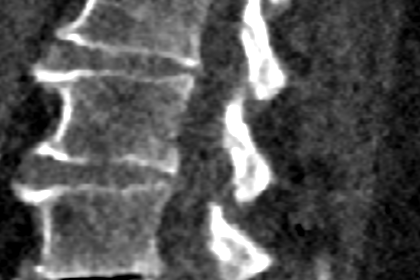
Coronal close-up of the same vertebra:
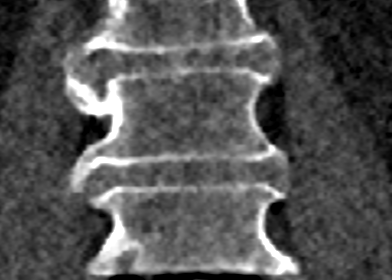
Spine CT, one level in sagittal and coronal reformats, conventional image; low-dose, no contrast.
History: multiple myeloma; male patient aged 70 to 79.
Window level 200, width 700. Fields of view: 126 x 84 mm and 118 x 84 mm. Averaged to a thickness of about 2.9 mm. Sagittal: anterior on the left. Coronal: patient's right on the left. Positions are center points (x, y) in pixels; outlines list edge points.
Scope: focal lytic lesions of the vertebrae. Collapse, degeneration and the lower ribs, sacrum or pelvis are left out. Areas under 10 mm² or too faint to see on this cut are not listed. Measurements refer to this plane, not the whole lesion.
Region: lumbar spine.
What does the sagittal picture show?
6 mm focal lytic lesion, at center (125, 99). Focal lytic lesion, 7 mm, at center (63, 216).
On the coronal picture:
Focal lytic lesion, partly shown, outline (133, 0) (146, 0) (160, 10) (161, 17) (166, 19) (161, 25) (163, 33) (160, 37) (153, 38) (151, 31) (142, 26) (144, 21) (135, 16) (141, 11) (141, 7) (133, 5).